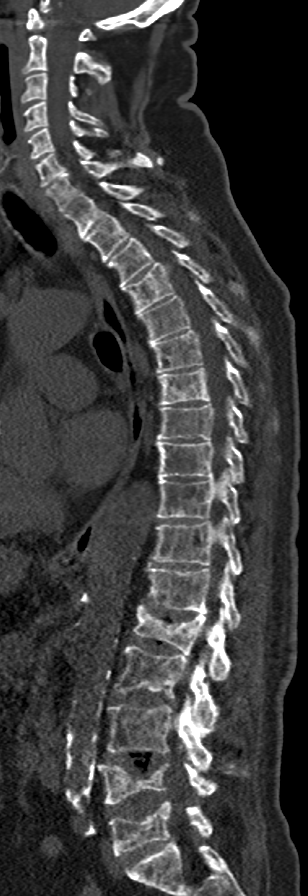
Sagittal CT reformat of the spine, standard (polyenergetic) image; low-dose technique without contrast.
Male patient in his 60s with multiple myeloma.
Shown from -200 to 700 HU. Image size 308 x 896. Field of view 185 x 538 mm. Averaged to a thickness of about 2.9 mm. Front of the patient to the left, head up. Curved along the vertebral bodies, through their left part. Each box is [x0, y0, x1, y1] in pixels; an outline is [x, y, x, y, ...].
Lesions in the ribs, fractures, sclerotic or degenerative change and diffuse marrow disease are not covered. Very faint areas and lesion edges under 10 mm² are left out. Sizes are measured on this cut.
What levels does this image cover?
Vertebrae in view: C1 to L5.
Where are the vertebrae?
C1: [26, 8, 94, 41]; C2: [23, 35, 110, 84]; C3: [22, 73, 76, 102]; C4: [24, 102, 100, 130]; C5: [28, 120, 106, 158]; C6: [36, 140, 116, 186]; C7: [46, 153, 151, 211]; T1: [65, 182, 139, 237]; T2: [85, 204, 159, 260]; T3: [108, 226, 186, 286]; T4: [123, 252, 242, 313]; T5: [139, 282, 258, 345]; T6: [150, 319, 245, 372]; T7: [159, 361, 248, 404]; T8: [158, 399, 247, 442]; T9: [157, 437, 244, 482]; T10: [157, 472, 240, 524]; T11: [152, 518, 242, 573]; T12: [147, 566, 240, 629]; L1: [134, 605, 229, 679]; L2: [116, 646, 218, 735]; L3: [106, 699, 211, 770]; L4: [98, 764, 214, 804]; L5: [109, 802, 211, 854]
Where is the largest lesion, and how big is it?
Focal lytic lesion, 20 x 14 mm, at [166, 447, 196, 471].
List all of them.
- Focal lytic lesion, 7 x 4 mm, at [43, 165, 49, 175].
- Focal lytic lesion, 7 x 5 mm, at [126, 266, 135, 274].
- Focal lytic lesion, 4 x 3 mm, at [129, 247, 134, 252].
- Focal lytic lesion, 11 x 7 mm, at [140, 284, 154, 298].
- Focal lytic lesion, 6 x 4 mm, at [162, 359, 169, 367].
- Focal lytic lesion, 20 x 14 mm, at [166, 447, 196, 471].
- Focal lytic lesion, 15 x 8 mm, seen as 2 separate areas, of which the first was measured, [165, 485, 177, 509] and [183, 486, 195, 498].
- Focal lytic lesion, 6 x 4 mm, at [194, 536, 200, 545].
- Focal lytic lesion, 5 x 4 mm, at [158, 595, 164, 601].
- Focal lytic lesion, 17 x 8 mm, seen as 3 separate areas, of which the first was measured, [114, 720, 126, 748], [118, 709, 144, 718] and [141, 718, 154, 727].
- Focal lytic lesion, 15 x 11 mm, at [116, 822, 137, 839].